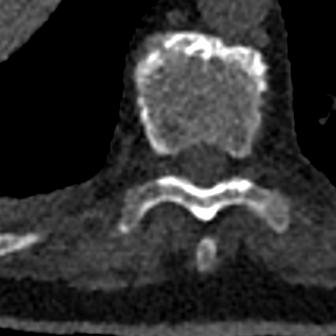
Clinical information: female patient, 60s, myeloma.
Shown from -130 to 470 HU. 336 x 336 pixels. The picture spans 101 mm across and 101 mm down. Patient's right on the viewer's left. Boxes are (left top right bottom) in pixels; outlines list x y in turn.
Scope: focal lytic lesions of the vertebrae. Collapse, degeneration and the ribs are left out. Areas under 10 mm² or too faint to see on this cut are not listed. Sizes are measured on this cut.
Axial CT slice, enlarged on the vertebra, virtual monoenergetic reconstruction at 80 keV; low-dose technique without contrast.
Thoracic spine.
Vertebra: (118 34 288 232).
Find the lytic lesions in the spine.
8 mm focal osteolytic lesion, at (188 94 206 118). Focal osteolytic lesion, 6 mm, at (235 129 244 147).
In all, two focal osteolytic lesions on this image. Largest: 8 mm.